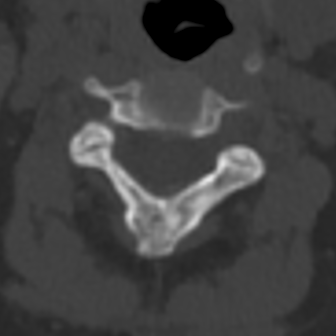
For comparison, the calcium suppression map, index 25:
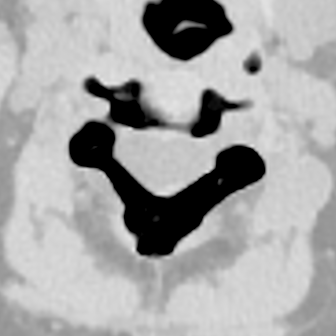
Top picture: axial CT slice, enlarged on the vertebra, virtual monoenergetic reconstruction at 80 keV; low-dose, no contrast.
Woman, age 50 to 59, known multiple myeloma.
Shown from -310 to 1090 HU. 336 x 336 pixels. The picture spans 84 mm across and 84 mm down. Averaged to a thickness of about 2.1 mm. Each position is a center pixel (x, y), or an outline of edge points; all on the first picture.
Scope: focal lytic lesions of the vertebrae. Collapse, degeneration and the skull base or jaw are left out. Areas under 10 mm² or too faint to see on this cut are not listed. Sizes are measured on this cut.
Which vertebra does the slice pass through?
Levels in the slice: C2 and C3.
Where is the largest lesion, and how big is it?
No focal lytic lesion is marked on this image.